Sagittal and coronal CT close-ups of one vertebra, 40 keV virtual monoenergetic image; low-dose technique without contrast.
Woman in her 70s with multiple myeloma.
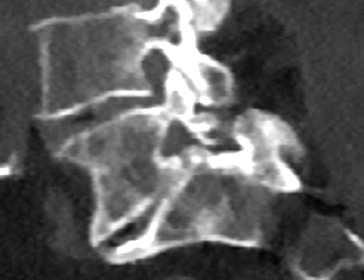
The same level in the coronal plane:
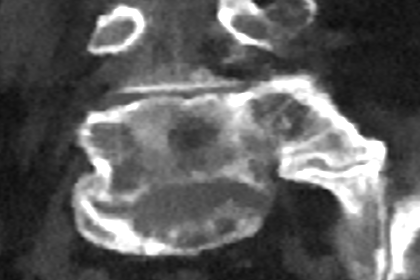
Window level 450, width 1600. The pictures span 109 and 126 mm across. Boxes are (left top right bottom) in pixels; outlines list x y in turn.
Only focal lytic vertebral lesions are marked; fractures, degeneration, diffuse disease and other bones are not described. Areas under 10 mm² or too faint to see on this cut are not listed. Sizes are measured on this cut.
Region: lumbar spine.
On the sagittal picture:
Lytic lesion, 11 x 9 mm, outline (136 158 140 162 147 160 153 168 153 172 147 175 147 180 153 182 151 192 141 191 139 184 133 185 121 176 123 169 126 168 135 180 142 180 139 171 133 167).
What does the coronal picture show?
12 x 6 mm lytic lesion, at (109 159 133 191). 16 x 10 mm lytic lesion, outline (193 118 196 128 205 123 219 131 205 145 191 146 184 157 183 150 177 147 179 137 173 137 172 147 168 136 180 121 184 129 190 129 190 120). 9 x 4 mm lytic lesion, at (289 105 303 134).
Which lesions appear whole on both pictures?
Sagittal (121 158 153 192) matches coronal (109 159 133 191); AP 10 mm, transverse 7 mm, craniocaudal 10 mm.